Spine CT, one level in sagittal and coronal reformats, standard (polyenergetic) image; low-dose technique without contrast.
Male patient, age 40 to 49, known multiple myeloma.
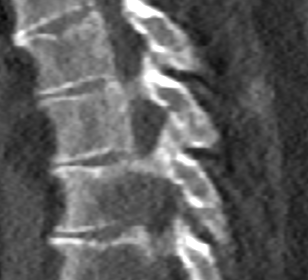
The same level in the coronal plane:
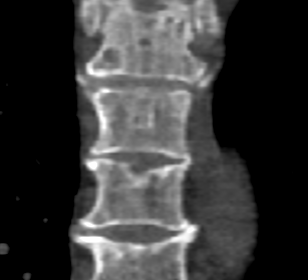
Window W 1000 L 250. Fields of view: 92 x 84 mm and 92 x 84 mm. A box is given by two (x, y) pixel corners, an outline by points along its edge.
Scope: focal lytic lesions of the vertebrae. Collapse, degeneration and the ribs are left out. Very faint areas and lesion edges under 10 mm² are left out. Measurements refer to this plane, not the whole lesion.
Region: thoracic spine.
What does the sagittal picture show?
6 mm osteolytic lesion, at (55, 45)-(71, 63). Osteolytic lesion, 11 mm, at (79, 106)-(109, 137). 17 mm osteolytic lesion, outline (126, 172) (140, 176) (130, 196) (130, 216) (125, 223) (110, 223) (109, 217) (99, 208) (97, 198) (104, 192) (112, 193) (117, 185) (128, 178). Partly visible osteolytic lesion, at (82, 246)-(146, 279).
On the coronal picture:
5 mm osteolytic lesion, at (103, 49)-(118, 62). Osteolytic lesion, 10 mm, at (155, 105)-(177, 134). Osteolytic lesion, 5 mm, at (106, 195)-(122, 205). 10 mm osteolytic lesion, at (144, 178)-(157, 211). Osteolytic lesion, partly visible, at (159, 266)-(174, 279).
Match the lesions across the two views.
The lesion at (79, 106)-(109, 137) (sagittal) is the one at (155, 105)-(177, 134) (coronal): 9 mm front to back, 7 mm side to side, 9 mm tall.
Sagittal (97, 172)-(140, 223) matches coronal (144, 178)-(157, 211); AP 13 mm, transverse 4 mm, craniocaudal 15 mm.